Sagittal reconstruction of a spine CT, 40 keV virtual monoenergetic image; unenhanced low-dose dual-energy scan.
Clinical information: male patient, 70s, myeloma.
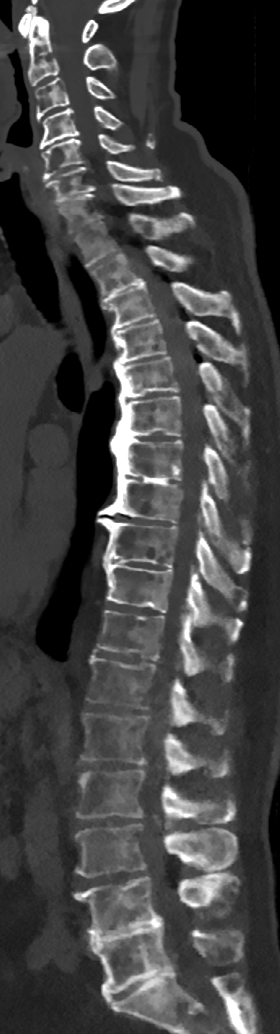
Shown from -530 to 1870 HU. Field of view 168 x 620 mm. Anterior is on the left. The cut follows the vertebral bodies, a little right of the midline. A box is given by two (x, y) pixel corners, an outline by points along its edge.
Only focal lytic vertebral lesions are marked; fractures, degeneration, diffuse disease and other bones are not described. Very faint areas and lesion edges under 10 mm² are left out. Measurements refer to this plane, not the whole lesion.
Levels shown: C1 to L5.
Spine lesions on this image:
10 mm focal osteolytic lesion, in 2 parts (size of the first), (35, 46)-(42, 62) and (45, 53)-(53, 61).
16 mm focal osteolytic lesion, at (48, 148)-(64, 172).
11 mm focal osteolytic lesion, at (61, 176)-(71, 192).
6 mm focal osteolytic lesion, at (74, 215)-(82, 223).
8 mm focal osteolytic lesion, at (88, 200)-(94, 212).
6 mm focal osteolytic lesion, at (87, 230)-(97, 235).
8 mm focal osteolytic lesion, at (105, 279)-(116, 290).
6 mm focal osteolytic lesion, at (121, 277)-(126, 284).
5 mm focal osteolytic lesion, at (153, 344)-(158, 350).
11 mm focal osteolytic lesion, at (159, 377)-(175, 386).
6 mm focal osteolytic lesion, at (147, 416)-(154, 424).
11 mm focal osteolytic lesion, at (135, 463)-(152, 474).
20 mm focal osteolytic lesion, at (129, 484)-(152, 514).
15 mm focal osteolytic lesion, at (118, 528)-(135, 552).
7 mm focal osteolytic lesion, at (147, 547)-(154, 558).
13 mm focal osteolytic lesion, at (97, 891)-(107, 911).
6 mm focal osteolytic lesion, at (109, 921)-(115, 929).
8 mm focal osteolytic lesion, in 2 parts (size of the first), (132, 886)-(145, 895) and (124, 908)-(139, 920).
21 mm focal osteolytic lesion, at (111, 946)-(131, 979).
8 mm focal osteolytic lesion, at (142, 934)-(151, 944).